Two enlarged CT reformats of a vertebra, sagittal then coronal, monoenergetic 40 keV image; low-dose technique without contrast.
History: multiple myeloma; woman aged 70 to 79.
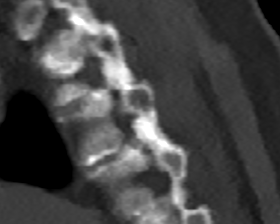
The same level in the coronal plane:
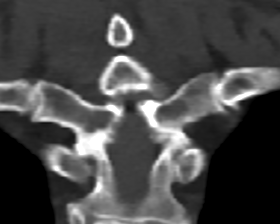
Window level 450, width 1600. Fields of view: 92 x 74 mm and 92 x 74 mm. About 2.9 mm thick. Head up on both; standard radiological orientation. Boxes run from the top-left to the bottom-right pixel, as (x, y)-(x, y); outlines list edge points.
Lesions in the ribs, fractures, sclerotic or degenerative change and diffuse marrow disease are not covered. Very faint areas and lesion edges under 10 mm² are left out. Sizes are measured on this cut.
Thoracic spine.
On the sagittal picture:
Focal osteolytic lesion, 0.6 x 0.4 cm, at (131, 90)-(148, 103).
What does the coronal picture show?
1.0 x 0.6 cm focal osteolytic lesion, at (88, 111)-(110, 132). Focal osteolytic lesion, 0.9 x 0.5 cm, at (159, 100)-(184, 114).
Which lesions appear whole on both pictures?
The lesion at (131, 90)-(148, 103) (sagittal) is the one at (159, 100)-(184, 114) (coronal): 6 mm front to back, 8 mm side to side, 5 mm tall.